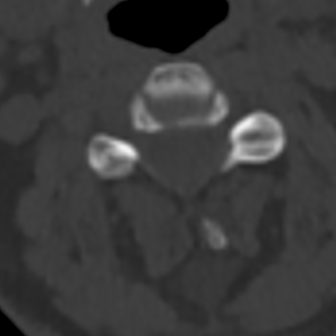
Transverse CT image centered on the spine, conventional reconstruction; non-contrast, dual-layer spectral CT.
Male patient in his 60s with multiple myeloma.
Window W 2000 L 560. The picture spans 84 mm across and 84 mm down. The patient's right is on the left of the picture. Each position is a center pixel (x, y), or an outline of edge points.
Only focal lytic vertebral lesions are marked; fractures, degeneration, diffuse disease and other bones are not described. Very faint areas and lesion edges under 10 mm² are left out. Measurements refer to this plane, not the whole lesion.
The slice lies in the cervical spine.
Levels in the slice: C3 and C4.
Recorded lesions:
No lytic lesion was outlined on this cut.